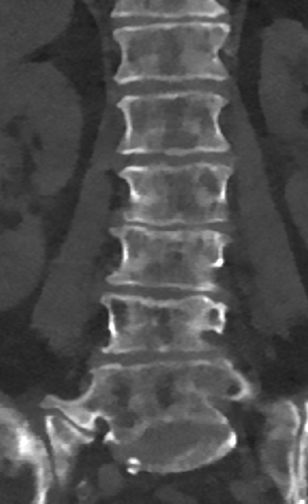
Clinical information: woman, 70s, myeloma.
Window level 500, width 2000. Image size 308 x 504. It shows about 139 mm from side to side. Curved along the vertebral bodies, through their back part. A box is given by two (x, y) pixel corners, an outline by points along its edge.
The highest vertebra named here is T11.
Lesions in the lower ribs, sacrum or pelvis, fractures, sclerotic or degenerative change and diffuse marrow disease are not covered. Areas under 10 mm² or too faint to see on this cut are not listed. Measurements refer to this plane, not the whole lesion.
Spine CT, coronal reformat, monoenergetic 40 keV image; non-contrast, dual-layer spectral CT.
Vertebrae in view: T11 to L5.
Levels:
T11: (111, 0)-(224, 17)
T12: (113, 23)-(228, 82)
L1: (117, 92)-(228, 153)
L2: (120, 164)-(231, 223)
L3: (107, 226)-(228, 289)
L4: (101, 294)-(226, 352)
L5: (41, 360)-(250, 441)
Spine lesions on this image:
12 by 7 mm osteolytic lesion, at (111, 301)-(125, 324). 11 by 8 mm osteolytic lesion, at (152, 308)-(170, 330). Osteolytic lesion, 19 by 8 mm, outline (120, 385) (125, 385) (127, 387) (128, 398) (126, 407) (129, 412) (133, 412) (136, 416) (130, 426) (120, 423) (120, 415) (124, 409) (118, 405) (118, 397) (113, 393). 16 by 9 mm osteolytic lesion, at (156, 373)-(175, 407). 6 by 4 mm osteolytic lesion, at (227, 385)-(239, 394).
Total: five osteolytic lesions. Largest: 19 by 8 mm.